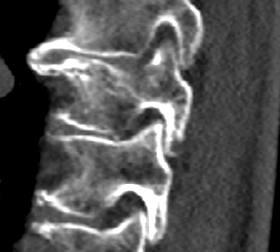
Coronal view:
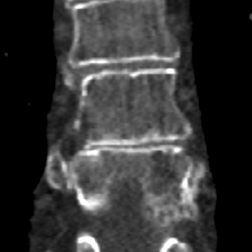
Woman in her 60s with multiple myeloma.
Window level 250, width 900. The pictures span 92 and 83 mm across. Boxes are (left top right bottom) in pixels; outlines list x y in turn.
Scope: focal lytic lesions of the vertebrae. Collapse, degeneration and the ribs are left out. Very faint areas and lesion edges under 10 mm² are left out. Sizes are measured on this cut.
Sagittal and coronal CT close-ups of one vertebra, conventional reconstruction; non-contrast, dual-layer spectral CT.
Thoracic spine.
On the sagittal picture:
8 x 5 mm focal lytic lesion, at (112 34 134 49). Focal lytic lesion, 9 x 6 mm, at (109 105 133 127). Focal lytic lesion, 10 x 4 mm, at (120 165 151 176).
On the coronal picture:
Focal lytic lesion, 4 x 3 mm, at (77 45 86 58). 8 x 4 mm focal lytic lesion, at (80 114 91 137). 13 x 8 mm focal lytic lesion, at (152 151 176 189).
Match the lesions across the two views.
The lesion at (112 34 134 49) (sagittal) is the one at (77 45 86 58) (coronal): 7 mm front to back, 3 mm side to side, 5 mm tall.
The lesion at (109 105 133 127) (sagittal) is the one at (80 114 91 137) (coronal): 8 mm front to back, 4 mm side to side, 8 mm tall.